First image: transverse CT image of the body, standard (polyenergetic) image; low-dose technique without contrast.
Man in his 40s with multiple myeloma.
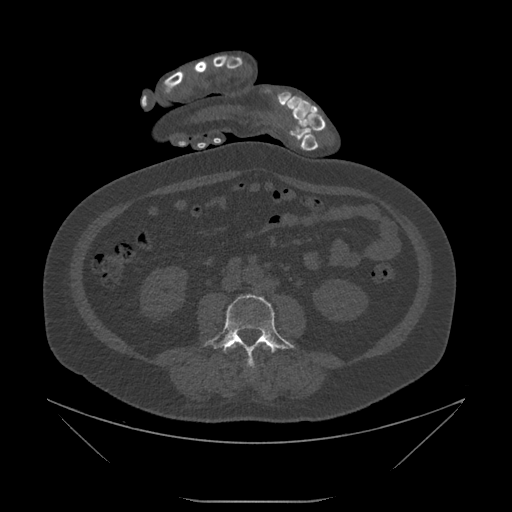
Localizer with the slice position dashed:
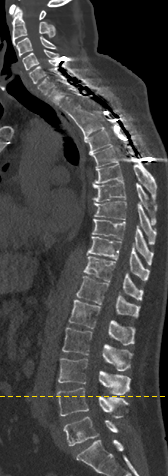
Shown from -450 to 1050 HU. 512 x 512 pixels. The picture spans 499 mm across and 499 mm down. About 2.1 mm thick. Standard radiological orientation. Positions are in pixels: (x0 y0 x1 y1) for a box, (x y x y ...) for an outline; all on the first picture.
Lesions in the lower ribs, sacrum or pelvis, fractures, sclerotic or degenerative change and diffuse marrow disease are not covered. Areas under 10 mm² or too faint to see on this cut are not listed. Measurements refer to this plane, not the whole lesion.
This is L4.
L4 lies at (204 294 293 364).
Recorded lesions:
No focal lytic lesion is marked on this image.